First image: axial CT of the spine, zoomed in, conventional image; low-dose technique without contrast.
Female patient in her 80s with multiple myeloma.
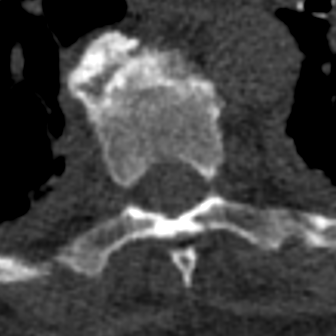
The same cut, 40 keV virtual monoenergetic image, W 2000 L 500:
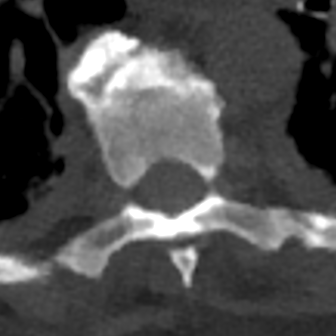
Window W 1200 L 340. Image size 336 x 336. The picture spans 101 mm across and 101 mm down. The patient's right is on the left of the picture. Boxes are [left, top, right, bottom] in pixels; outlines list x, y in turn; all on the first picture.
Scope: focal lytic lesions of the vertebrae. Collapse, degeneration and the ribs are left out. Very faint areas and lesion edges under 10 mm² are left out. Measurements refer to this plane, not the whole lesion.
Thoracic spine.
Vertebra: [71, 77, 281, 277].
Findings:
No lytic lesion was outlined on this cut.